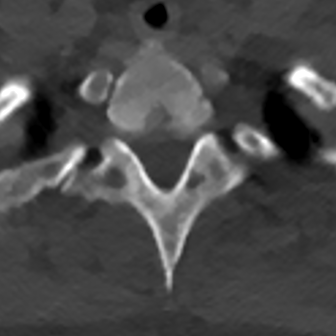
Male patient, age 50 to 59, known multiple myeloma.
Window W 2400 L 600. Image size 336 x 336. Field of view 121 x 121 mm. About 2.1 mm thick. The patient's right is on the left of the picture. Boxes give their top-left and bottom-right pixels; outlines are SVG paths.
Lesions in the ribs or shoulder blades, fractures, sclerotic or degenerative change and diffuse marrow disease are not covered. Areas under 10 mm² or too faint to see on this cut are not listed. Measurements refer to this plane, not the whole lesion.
Spine CT, axial close-up, monoenergetic 40 keV image; unenhanced low-dose dual-energy scan.
The slice lies in the thoracic spine.
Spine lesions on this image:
- Lytic lesion, 7 by 6 mm, at x1=107 y1=169 x2=122 y2=187.